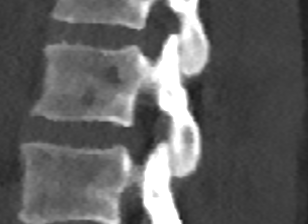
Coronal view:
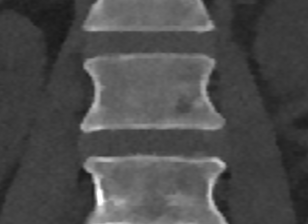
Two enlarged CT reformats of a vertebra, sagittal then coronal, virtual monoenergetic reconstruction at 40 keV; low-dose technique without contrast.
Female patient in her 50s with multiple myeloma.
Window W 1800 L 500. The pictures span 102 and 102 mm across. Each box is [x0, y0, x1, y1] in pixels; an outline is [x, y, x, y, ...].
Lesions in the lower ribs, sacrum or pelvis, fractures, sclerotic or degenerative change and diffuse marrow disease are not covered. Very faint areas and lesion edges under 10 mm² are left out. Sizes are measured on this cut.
Lumbar spine.
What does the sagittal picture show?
Osteolytic lesion, 0.5 x 0.4 cm, at [82, 91, 95, 104].
Osteolytic lesion, 0.7 x 0.6 cm, at [101, 67, 120, 85].
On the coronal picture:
- Osteolytic lesion, 0.6 x 0.5 cm, at [176, 97, 191, 112].
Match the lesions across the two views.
Sagittal [82, 91, 95, 104] matches coronal [176, 97, 191, 112]; AP 4 mm, transverse 5 mm, craniocaudal 5 mm.